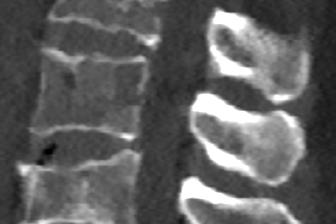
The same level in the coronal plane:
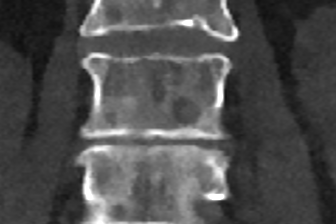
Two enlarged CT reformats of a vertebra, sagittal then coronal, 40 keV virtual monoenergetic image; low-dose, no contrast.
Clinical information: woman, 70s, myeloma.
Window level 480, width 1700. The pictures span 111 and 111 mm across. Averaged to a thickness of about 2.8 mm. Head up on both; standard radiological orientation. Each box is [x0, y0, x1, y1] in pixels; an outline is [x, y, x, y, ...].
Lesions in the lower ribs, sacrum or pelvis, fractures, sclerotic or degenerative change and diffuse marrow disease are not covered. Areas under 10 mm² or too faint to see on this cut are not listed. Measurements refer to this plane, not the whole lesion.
The pictures show the lumbar spine.
The pictures are centered on L2. Neighbors in view: L1 and L3.
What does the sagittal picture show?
6 x 3 mm focal osteolytic lesion, at [64, 73, 74, 88].
16 x 9 mm focal osteolytic lesion, at [115, 64, 142, 106].
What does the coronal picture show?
14 x 7 mm focal osteolytic lesion, outline [160, 60, 169, 60, 177, 70, 170, 68, 161, 75, 161, 84, 165, 92, 163, 100, 159, 102, 151, 95, 150, 89, 154, 76, 157, 79, 159, 77].
12 x 10 mm focal osteolytic lesion, at [167, 97, 197, 128].
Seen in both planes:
Sagittal [115, 64, 142, 106] matches coronal [150, 60, 177, 102]; AP 9 mm, transverse 9 mm, craniocaudal 14 mm.